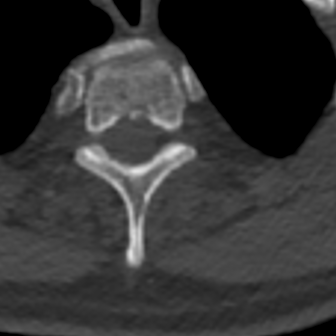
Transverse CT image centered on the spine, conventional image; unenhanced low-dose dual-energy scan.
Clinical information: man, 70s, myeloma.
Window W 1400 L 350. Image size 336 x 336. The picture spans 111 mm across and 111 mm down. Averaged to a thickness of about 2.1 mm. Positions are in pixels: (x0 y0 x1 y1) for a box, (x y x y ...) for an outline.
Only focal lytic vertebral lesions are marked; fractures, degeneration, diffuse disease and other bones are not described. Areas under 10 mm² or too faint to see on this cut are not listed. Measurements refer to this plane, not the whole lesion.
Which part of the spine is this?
Thoracic spine.
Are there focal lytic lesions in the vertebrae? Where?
No lytic lesion is recorded on this cut.